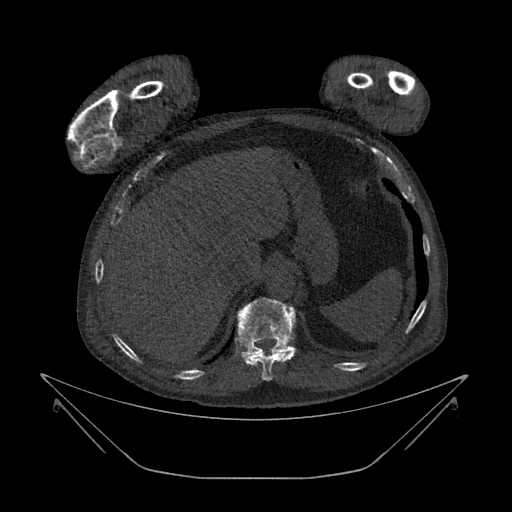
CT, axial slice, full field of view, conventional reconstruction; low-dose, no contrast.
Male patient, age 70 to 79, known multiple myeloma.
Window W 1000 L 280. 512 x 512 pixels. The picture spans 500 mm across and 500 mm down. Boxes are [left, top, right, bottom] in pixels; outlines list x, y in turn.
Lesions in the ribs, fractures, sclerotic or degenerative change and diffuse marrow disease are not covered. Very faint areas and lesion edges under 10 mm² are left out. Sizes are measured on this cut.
The slice lies in the thoracic spine.
Recorded lesions:
No focal lytic lesion is marked on this image.